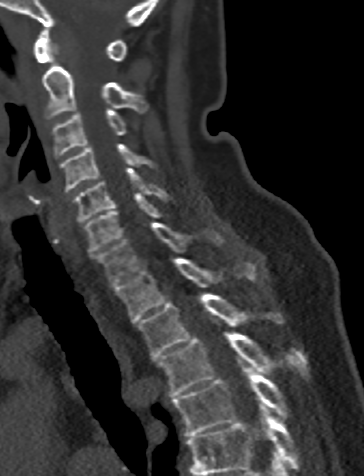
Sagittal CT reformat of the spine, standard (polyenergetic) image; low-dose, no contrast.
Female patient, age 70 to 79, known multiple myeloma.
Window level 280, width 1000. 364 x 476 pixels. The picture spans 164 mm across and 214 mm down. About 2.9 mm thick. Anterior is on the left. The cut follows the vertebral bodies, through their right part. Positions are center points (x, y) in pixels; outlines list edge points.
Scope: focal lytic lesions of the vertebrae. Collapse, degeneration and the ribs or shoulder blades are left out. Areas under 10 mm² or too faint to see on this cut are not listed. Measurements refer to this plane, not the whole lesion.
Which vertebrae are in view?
The image shows C1 to T6.
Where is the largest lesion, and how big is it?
1.4 x 0.9 cm osteolytic lesion, outline (202, 440) (206, 440) (208, 444) (219, 444) (222, 447) (222, 454) (220, 457) (221, 464) (214, 466) (218, 459) (210, 448) (206, 455) (201, 454) (199, 447).
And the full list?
- 0.4 x 0.3 cm osteolytic lesion, at center (61, 131).
- 0.5 x 0.4 cm osteolytic lesion, at center (85, 201).
- 1.4 x 0.9 cm osteolytic lesion, outline (202, 440) (206, 440) (208, 444) (219, 444) (222, 447) (222, 454) (220, 457) (221, 464) (214, 466) (218, 459) (210, 448) (206, 455) (201, 454) (199, 447).